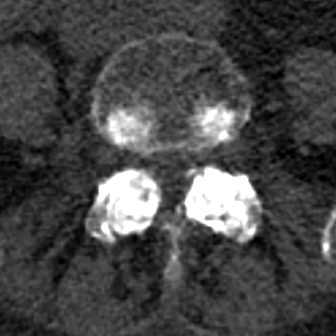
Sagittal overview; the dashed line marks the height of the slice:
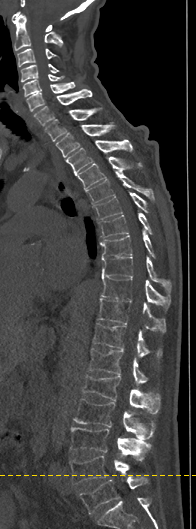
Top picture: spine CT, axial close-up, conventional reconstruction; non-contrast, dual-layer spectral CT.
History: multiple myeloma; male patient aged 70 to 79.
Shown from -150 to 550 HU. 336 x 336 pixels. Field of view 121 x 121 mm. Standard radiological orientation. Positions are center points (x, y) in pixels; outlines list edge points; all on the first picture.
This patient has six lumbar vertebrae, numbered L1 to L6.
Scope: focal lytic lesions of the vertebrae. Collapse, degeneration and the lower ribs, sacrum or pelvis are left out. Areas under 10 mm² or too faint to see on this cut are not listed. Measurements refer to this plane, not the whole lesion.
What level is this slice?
Levels in the slice: L5 and L6.
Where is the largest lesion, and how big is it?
18 x 10 mm lytic lesion, at center (140, 61).
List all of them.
18 x 10 mm lytic lesion, at center (140, 61).
13 x 9 mm lytic lesion, at center (173, 128).